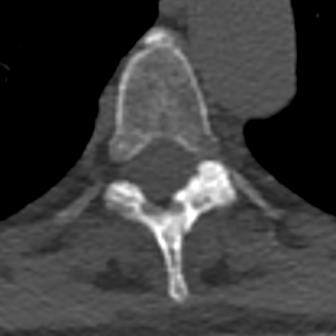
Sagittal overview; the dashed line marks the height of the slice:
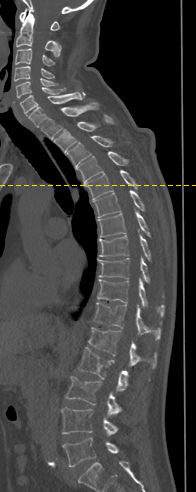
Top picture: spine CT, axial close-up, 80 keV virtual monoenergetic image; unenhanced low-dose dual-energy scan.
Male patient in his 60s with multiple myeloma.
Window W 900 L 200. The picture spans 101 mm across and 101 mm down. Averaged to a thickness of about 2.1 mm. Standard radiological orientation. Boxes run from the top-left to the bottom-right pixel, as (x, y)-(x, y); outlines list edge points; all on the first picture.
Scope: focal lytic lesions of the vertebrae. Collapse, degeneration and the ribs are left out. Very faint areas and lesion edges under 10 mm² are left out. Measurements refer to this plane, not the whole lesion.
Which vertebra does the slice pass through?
The slice cuts parts of T5 and T6.
T5 lies at (106, 32)-(235, 300).
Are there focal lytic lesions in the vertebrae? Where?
Lytic lesion, 6 mm, at (200, 133)-(212, 153).